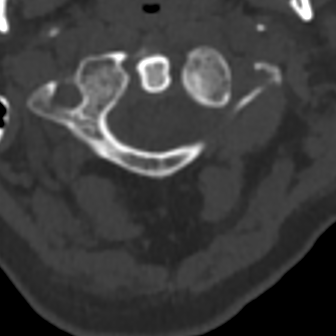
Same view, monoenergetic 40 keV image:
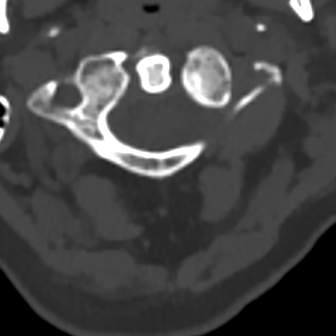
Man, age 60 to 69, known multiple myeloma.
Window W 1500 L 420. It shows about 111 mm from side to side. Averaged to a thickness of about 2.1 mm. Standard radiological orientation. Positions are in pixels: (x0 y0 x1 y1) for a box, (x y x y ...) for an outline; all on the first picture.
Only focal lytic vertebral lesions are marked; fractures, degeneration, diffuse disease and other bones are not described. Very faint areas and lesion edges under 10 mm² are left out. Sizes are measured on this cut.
Top picture: axial CT slice, enlarged on the vertebra, conventional image; low-dose technique without contrast.
The slice cuts parts of C1 and C2.
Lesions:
No lytic lesion is recorded on this cut.